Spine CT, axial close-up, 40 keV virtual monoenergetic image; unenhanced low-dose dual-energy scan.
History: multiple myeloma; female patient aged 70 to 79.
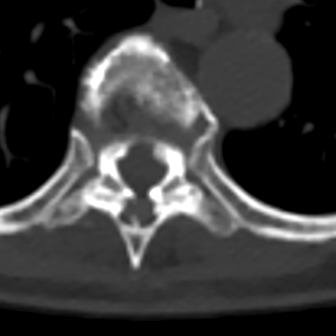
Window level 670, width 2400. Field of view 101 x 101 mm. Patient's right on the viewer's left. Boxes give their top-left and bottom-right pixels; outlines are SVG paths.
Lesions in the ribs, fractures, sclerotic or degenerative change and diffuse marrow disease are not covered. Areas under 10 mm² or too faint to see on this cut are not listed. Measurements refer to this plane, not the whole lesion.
The slice lies in the thoracic spine.
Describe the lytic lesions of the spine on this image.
No focal lytic lesion is marked on this image.